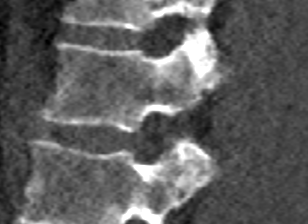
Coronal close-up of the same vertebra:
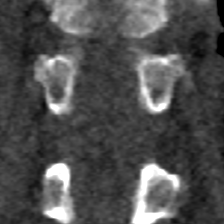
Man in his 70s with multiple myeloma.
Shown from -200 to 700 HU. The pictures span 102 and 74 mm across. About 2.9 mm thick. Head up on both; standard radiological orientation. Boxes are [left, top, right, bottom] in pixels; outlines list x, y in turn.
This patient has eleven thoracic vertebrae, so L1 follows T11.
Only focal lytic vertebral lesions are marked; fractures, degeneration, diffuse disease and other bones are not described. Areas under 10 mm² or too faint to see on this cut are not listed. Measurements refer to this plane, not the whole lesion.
Two enlarged CT reformats of a vertebra, sagittal then coronal, conventional image; unenhanced low-dose dual-energy scan.
The pictures show the thoracic and lumbar spine.
Centered on L1. Also in view: T11 and L2.
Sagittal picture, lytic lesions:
[{"label": "lytic lesion", "size": "9 x 4 mm", "location": "[134, 87, 159, 100]"}]
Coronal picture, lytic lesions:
[{"label": "lytic lesion", "size": "5 x 4 mm", "location": "[51, 84, 63, 99]"}]
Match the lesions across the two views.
Sagittal [134, 87, 159, 100] matches coronal [51, 84, 63, 99]; AP 8 mm, transverse 4 mm, craniocaudal 5 mm.